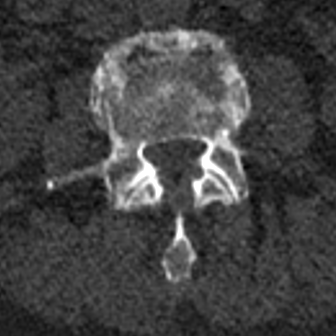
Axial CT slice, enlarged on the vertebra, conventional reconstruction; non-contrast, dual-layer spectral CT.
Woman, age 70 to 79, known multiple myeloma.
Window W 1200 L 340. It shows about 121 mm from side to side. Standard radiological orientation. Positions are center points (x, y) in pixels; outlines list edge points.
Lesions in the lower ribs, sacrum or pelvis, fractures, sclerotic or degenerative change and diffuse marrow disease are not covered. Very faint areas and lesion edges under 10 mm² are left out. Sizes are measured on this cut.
Region: lumbar spine.
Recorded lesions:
[{"label": "focal osteolytic lesion", "size": "6 x 4 mm", "location": "center (115, 173)"}]